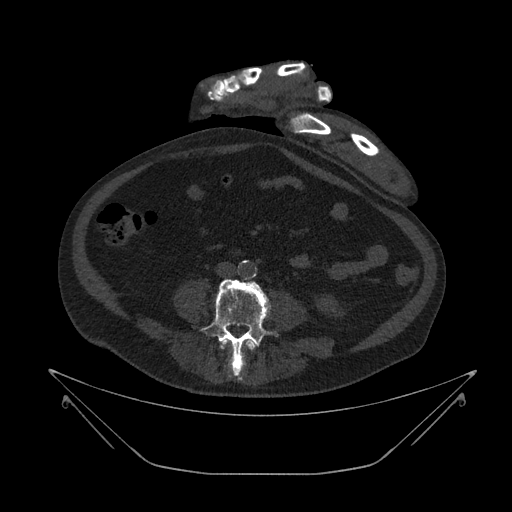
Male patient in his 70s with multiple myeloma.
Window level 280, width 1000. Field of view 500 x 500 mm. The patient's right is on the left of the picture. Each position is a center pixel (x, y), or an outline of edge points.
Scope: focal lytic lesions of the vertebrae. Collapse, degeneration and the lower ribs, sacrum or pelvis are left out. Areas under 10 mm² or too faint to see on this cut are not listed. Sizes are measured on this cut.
CT, axial slice, full field of view, standard (polyenergetic) image; unenhanced low-dose dual-energy scan.
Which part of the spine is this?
The slice lies in the lumbar spine.
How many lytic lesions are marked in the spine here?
One osteolytic lesion.
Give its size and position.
22 mm osteolytic lesion, in 2 parts (size of the first), center (247, 304) and center (227, 303).